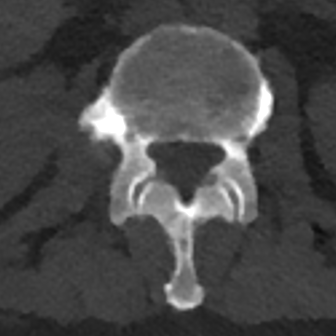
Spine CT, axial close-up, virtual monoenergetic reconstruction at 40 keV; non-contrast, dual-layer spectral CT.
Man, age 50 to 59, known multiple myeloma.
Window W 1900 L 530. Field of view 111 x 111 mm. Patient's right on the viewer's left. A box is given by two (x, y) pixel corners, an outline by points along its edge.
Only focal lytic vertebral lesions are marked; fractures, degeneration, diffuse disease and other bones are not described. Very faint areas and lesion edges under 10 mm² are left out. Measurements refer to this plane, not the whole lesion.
Region: lumbar spine.
The vertebra's cross-section is at (81, 24)-(273, 221).
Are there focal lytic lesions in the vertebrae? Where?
No focal lytic lesion is marked on this image.